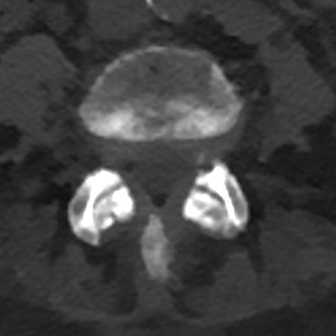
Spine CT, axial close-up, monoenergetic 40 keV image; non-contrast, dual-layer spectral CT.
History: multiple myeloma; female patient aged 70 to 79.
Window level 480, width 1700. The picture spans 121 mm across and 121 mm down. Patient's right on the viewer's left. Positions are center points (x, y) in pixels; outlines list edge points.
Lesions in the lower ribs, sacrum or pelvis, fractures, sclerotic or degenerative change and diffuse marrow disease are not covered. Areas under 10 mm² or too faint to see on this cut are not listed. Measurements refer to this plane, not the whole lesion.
Region: lumbar spine.
Levels in the slice: L4 and L5.
Findings:
No lytic lesion is recorded on this cut.